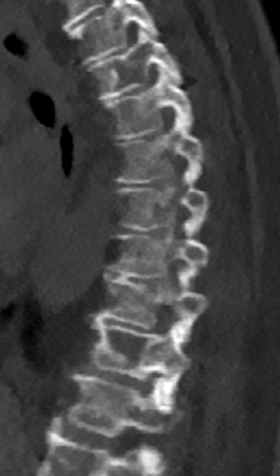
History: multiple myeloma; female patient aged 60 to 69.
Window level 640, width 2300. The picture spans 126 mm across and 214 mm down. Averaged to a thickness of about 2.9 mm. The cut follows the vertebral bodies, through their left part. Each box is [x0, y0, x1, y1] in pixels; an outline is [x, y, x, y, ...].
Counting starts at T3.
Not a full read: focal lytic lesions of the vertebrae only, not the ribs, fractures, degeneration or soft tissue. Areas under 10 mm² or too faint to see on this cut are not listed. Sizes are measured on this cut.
Spine CT, sagittal reformat, virtual monoenergetic reconstruction at 40 keV; low-dose technique without contrast.
Levels shown: T3 to L1.
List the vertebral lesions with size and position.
18 x 13 mm focal lytic lesion, at [112, 52, 143, 86]. Focal lytic lesion, 7 x 5 mm, at [154, 204, 165, 218]. Focal lytic lesion, 20 x 14 mm, seen as 2 separate areas, of which the first was measured, outline [112, 330, 122, 334, 129, 334, 132, 337, 145, 338, 143, 348, 139, 353, 139, 361, 133, 367, 128, 367, 129, 360, 127, 357, 114, 349, 109, 336, 109, 333] and [146, 346, 158, 355]. Partly visible focal lytic lesion, at [51, 452, 95, 475].
Total: four focal lytic lesions.